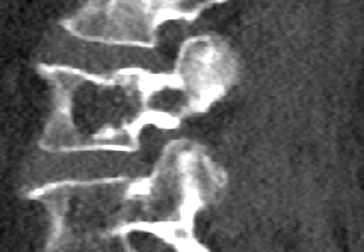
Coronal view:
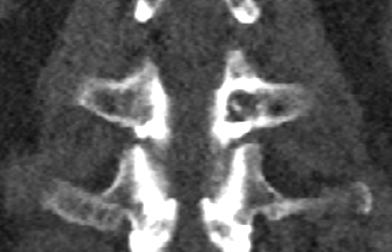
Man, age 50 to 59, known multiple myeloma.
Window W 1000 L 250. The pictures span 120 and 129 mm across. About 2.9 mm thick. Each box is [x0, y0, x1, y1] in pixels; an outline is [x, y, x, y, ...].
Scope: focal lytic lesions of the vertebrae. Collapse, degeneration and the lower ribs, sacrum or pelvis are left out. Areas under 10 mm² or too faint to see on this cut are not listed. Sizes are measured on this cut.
Sagittal and coronal CT close-ups of one vertebra, standard (polyenergetic) image; low-dose technique without contrast.
Region: lumbar spine.
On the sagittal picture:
Lytic lesion, 21 x 16 mm, at [74, 83, 135, 133]; mean about 0 HU.
Lytic lesion, 8 x 6 mm, at [161, 91, 182, 109].
Lytic lesion, 15 x 9 mm, outline [72, 196, 77, 196, 79, 199, 76, 206, 77, 214, 82, 210, 99, 211, 105, 217, 105, 225, 101, 228, 86, 225, 83, 231, 77, 224, 71, 224, 68, 221, 68, 211, 71, 208, 68, 201]; mean about -10 HU.
Lytic lesion, partly visible, at [109, 238, 122, 251].
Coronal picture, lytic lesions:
- Lytic lesion, 8 x 5 mm, at [236, 91, 257, 111].
- Lytic lesion, 6 x 4 mm, at [269, 100, 287, 113].
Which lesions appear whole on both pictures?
The lesion at [161, 91, 182, 109] (sagittal) is the one at [236, 91, 257, 111] (coronal): 7 mm front to back, 7 mm side to side, 7 mm tall.